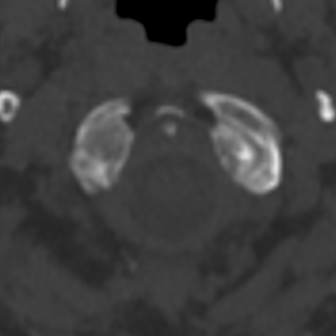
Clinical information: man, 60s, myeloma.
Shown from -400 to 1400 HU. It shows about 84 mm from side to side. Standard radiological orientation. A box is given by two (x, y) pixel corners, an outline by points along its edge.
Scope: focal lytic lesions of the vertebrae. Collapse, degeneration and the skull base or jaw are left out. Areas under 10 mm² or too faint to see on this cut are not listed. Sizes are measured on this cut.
Axial CT slice, enlarged on the vertebra, conventional reconstruction; low-dose technique without contrast.
Level: C1.
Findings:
No lytic lesion is recorded on this cut.